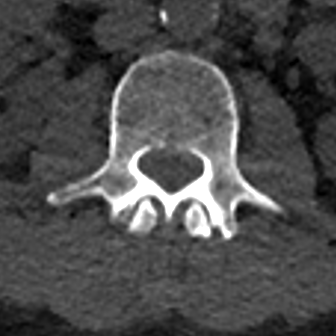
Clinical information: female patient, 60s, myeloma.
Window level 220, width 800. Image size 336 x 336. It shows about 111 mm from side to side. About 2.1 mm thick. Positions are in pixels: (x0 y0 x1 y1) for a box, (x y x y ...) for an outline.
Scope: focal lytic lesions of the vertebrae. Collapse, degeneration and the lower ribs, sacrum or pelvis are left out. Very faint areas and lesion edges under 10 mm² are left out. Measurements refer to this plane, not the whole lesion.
Axial CT of the spine, zoomed in, conventional image; low-dose technique without contrast.
Region: lumbar spine.
Vertebra: (47 50 279 236).
Lesions:
No focal lytic lesion is marked on this image.